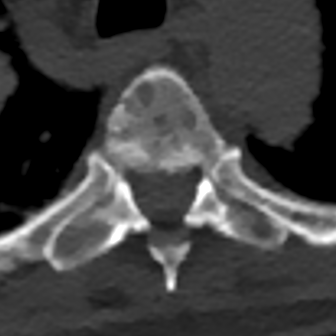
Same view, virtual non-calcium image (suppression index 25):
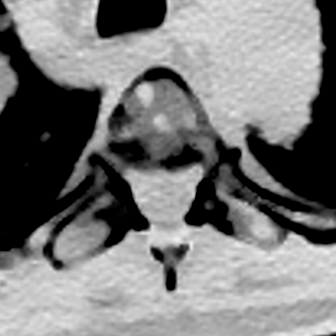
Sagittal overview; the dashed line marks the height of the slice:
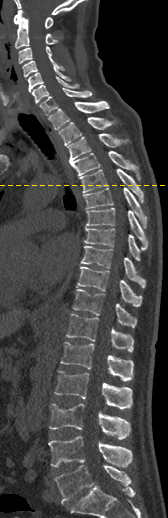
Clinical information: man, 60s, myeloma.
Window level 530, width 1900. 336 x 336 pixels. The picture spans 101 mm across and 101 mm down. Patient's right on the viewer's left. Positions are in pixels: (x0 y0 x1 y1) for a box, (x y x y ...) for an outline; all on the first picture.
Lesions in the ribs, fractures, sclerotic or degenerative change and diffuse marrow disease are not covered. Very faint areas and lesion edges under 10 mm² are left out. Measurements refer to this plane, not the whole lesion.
Top picture: transverse CT image centered on the spine, virtual monoenergetic reconstruction at 40 keV; non-contrast, dual-layer spectral CT.
Levels in the slice: T5 and T6.
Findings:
0.7 x 0.5 cm focal osteolytic lesion, in 2 parts (size of the first), (137 83 153 106) and (183 111 195 129). 0.7 x 0.5 cm focal osteolytic lesion, at (154 114 172 136).
Total: two focal osteolytic lesions.